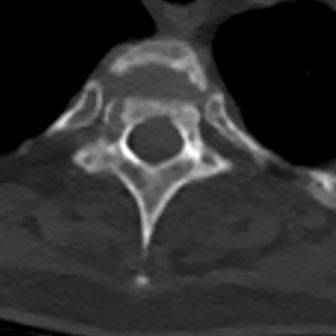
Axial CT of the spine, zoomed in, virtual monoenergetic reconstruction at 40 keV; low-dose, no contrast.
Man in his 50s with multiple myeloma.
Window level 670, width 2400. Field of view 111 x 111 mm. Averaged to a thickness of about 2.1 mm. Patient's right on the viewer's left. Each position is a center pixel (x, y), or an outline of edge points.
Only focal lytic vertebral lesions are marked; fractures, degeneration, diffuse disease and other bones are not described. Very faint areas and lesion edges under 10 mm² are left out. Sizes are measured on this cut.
The slice lies in the thoracic spine.
The slice cuts parts of T2 and T3.
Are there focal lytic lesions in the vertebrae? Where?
| Label | Size on this cut | Position |
|---|---|---|
| lytic lesion | 15 x 6 mm | center (112, 119) |